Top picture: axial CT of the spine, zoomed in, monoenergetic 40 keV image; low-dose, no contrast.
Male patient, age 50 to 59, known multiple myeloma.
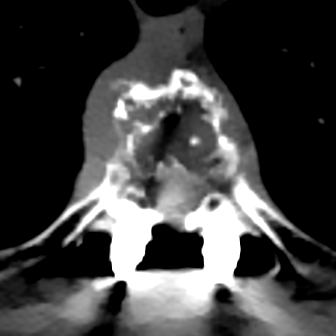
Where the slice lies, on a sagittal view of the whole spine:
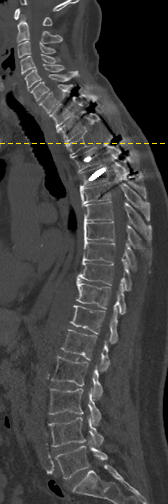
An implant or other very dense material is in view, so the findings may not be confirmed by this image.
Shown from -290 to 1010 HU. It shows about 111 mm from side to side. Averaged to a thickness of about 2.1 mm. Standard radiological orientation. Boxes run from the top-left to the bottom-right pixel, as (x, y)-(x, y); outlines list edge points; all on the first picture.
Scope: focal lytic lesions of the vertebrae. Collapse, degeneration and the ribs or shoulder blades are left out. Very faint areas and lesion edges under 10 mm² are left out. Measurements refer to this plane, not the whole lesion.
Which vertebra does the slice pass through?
Levels in the slice: T3 and T4.
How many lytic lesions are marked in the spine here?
One focal lytic lesion.
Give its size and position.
26 mm focal lytic lesion, outline (188, 99) (196, 99) (200, 103) (205, 111) (200, 117) (212, 127) (215, 136) (215, 147) (209, 156) (218, 162) (205, 175) (186, 168) (170, 152) (156, 162) (148, 153) (163, 118) (178, 114) (181, 103).